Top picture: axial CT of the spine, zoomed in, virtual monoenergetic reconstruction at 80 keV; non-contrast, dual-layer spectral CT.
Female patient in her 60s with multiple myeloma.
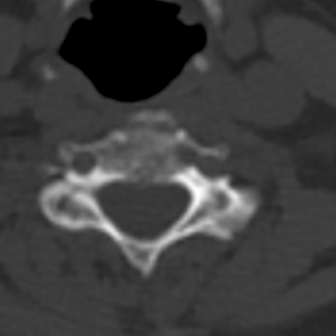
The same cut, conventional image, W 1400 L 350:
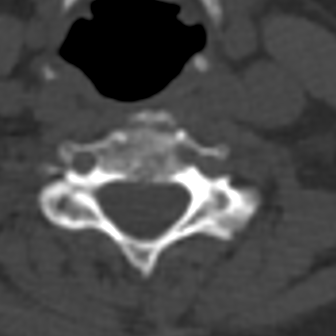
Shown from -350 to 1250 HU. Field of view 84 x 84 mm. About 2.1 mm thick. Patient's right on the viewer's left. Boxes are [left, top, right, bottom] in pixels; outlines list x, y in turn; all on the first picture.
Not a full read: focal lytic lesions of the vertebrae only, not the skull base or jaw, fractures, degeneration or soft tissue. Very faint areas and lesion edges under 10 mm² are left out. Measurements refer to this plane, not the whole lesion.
The slice lies in the cervical spine.
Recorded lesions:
- Osteolytic lesion, 0.6 x 0.4 cm, at [176, 148, 198, 162].